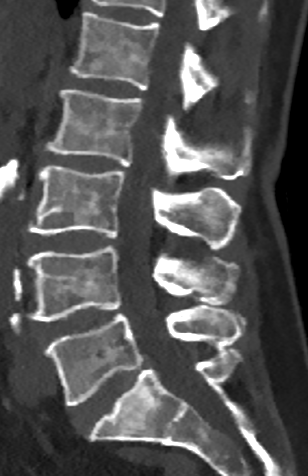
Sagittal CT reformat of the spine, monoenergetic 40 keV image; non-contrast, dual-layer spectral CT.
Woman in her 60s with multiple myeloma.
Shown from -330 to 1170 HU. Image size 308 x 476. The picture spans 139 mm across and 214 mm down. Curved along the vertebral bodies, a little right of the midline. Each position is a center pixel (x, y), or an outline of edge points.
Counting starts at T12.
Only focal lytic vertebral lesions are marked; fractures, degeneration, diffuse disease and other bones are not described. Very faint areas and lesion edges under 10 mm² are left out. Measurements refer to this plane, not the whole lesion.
The image shows T12 to L5.
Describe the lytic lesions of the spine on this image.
- Focal osteolytic lesion, 6 x 5 mm, at center (75, 299).
- Focal osteolytic lesion, 16 x 9 mm, outline (119, 323) (123, 325) (123, 338) (134, 351) (134, 354) (131, 357) (124, 352) (124, 347) (122, 345) (116, 346) (110, 344) (117, 340) (117, 336) (113, 332) (113, 327).